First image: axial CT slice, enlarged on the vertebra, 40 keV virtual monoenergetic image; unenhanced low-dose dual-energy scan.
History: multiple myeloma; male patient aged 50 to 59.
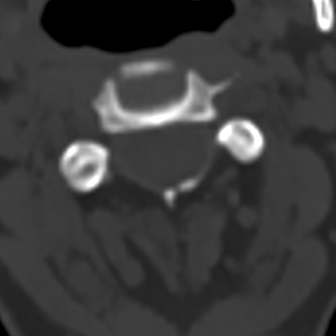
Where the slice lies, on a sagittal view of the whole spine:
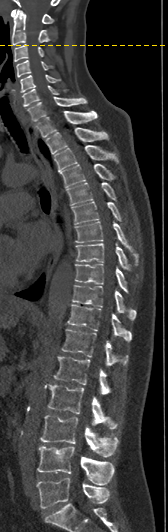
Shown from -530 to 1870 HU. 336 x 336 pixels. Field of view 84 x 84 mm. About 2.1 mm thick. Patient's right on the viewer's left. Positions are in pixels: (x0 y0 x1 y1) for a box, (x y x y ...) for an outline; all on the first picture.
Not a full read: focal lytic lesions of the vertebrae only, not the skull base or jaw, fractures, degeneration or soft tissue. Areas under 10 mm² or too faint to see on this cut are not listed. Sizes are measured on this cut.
Levels in the slice: C2 and C3.
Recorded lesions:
No focal lytic lesion is marked on this image.